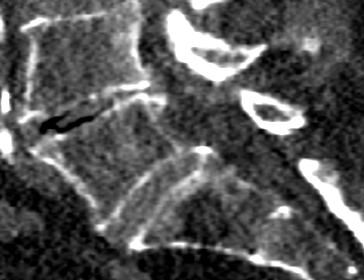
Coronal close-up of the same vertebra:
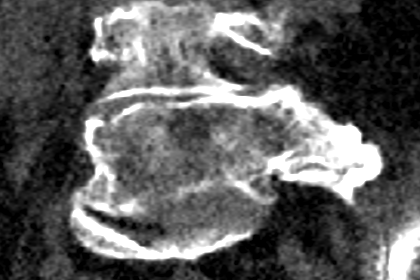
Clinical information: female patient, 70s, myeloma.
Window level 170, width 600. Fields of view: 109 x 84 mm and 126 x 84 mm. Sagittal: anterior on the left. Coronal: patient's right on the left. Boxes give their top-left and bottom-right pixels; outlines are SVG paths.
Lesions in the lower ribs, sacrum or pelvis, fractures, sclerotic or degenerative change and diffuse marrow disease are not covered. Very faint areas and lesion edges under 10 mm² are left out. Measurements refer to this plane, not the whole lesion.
Sagittal and coronal CT close-ups of one vertebra, conventional reconstruction; non-contrast, dual-layer spectral CT.
Lumbar spine.
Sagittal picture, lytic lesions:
[{"label": "focal osteolytic lesion", "size": "17 x 8 mm", "location": "outline M138 108L146 115L150 127L171 144L165 148L164 157L157 156L155 146L138 144V140L143 136L138 135L132 126V112Z", "density": "attenuation near 10 HU"}]
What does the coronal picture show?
[{"label": "focal osteolytic lesion", "size": "19 x 13 mm", "location": "outline M219 105L227 106L224 113L227 118L221 121L214 120L210 124L209 136L200 140L203 149H198V141L195 138L186 139L179 146V140L170 129V121L175 117L173 110L192 109L195 114L207 110L216 119L219 116L216 112Z", "density": "attenuation near 10 HU"}]
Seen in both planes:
The lesion at x1=132 y1=108 x2=171 y2=158 (sagittal) is the one at x1=170 y1=105 x2=227 y2=151 (coronal): 12 mm front to back, 17 mm side to side, 15 mm tall.